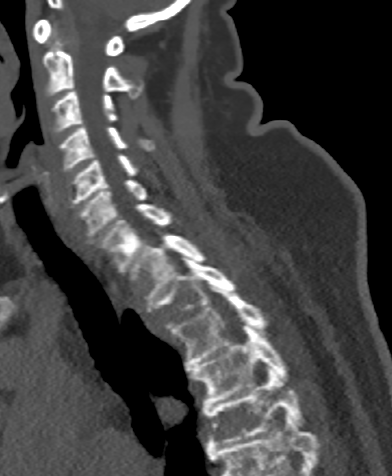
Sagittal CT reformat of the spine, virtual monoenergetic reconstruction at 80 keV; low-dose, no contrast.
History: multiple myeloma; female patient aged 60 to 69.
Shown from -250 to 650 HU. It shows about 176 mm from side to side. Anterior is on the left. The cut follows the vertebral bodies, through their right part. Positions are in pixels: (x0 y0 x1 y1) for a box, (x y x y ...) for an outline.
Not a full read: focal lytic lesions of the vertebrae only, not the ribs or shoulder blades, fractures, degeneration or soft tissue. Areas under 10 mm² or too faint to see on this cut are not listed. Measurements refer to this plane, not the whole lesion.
The image shows C1 to T6.
Spine lesions on this image:
- Osteolytic lesion, 5 x 3 mm, at (112 234 119 243).
- Osteolytic lesion, 15 x 9 mm, at (133 262 154 294).
- Osteolytic lesion, 18 x 12 mm, outline (179 281 188 281 197 293 199 299 195 303 185 304 178 311 160 309 173 301 177 293).
- Osteolytic lesion, 15 x 12 mm, outline (198 324 207 326 206 330 208 332 204 335 206 345 199 353 193 355 192 351 196 346 197 339 186 336 182 329 185 326).
- Osteolytic lesion, 7 x 6 mm, at (233 353 247 366).
- Osteolytic lesion, 28 x 13 mm, outline (244 402 251 407 248 410 253 413 260 413 264 406 267 407 258 425 250 430 243 428 237 434 216 440 211 432 218 426 218 415 220 412 238 407).
- Osteolytic lesion, 7 x 4 mm, at (242 460 254 472).
- Osteolytic lesion, 5 x 3 mm, at (268 452 277 460).